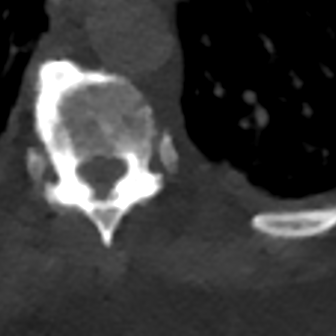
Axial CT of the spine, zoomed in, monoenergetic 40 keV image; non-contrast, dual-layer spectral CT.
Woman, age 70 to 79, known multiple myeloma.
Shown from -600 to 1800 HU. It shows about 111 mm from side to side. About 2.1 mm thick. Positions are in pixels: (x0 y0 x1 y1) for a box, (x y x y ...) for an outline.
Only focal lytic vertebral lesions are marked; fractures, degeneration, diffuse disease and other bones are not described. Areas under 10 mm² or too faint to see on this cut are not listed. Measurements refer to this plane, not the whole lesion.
Thoracic spine.
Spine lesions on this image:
Osteolytic lesion, 8 by 4 mm, at (122 115 144 128).
In all, one osteolytic lesion on this image.